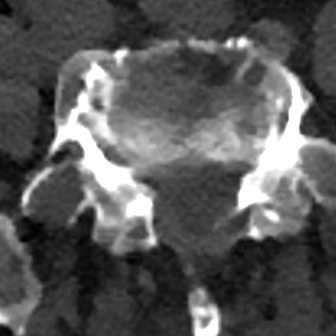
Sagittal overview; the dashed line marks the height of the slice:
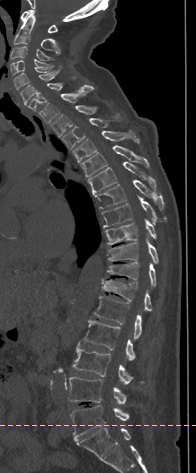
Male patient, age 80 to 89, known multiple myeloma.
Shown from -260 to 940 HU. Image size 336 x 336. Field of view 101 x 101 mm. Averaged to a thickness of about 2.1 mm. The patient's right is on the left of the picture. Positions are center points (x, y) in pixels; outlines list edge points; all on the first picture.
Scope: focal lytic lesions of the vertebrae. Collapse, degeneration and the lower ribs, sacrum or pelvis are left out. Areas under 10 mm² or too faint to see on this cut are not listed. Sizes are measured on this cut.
First image: spine CT, axial close-up, 40 keV virtual monoenergetic image; non-contrast, dual-layer spectral CT.
The slice passes through L5.
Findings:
Focal osteolytic lesion, 1.0 x 0.5 cm, at center (72, 91). 1.7 x 0.9 cm focal osteolytic lesion, in 2 parts (size of the first), outline (186, 48) (199, 54) (216, 54) (222, 63) (232, 67) (229, 78) (218, 85) (209, 85) (199, 66) (192, 66) (186, 71) (184, 63) (179, 58) (179, 51) and center (254, 72).
Summary: two focal osteolytic lesions. The largest measures 1.7 x 0.9 cm.